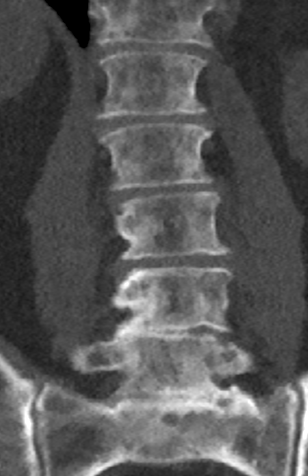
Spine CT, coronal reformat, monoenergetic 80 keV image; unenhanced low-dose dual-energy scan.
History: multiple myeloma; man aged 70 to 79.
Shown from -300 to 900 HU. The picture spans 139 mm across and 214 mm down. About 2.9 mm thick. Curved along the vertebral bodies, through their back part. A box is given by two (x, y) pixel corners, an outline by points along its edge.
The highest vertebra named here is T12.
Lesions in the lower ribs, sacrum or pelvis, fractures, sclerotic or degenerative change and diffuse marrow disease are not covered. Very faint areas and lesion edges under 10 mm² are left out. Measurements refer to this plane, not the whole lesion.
The image shows T12 to L5.
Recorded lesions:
8 x 6 mm lytic lesion, at (147, 57)-(162, 73).
16 x 7 mm lytic lesion, outline (162, 278) (169, 278) (178, 284) (176, 295) (180, 301) (180, 306) (175, 311) (170, 310) (170, 296) (172, 293) (161, 282).
5 x 3 mm lytic lesion, at (159, 339)-(168, 349).